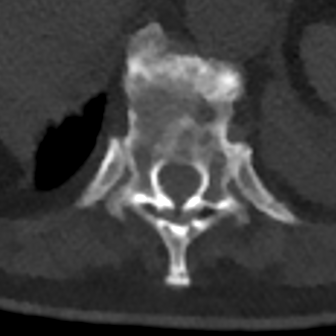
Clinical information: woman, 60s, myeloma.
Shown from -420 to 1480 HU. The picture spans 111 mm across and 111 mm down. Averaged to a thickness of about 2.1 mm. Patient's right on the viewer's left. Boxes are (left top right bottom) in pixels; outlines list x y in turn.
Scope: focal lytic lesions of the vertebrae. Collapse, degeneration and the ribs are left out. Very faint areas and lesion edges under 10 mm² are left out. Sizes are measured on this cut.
Spine CT, axial close-up, 40 keV virtual monoenergetic image; non-contrast, dual-layer spectral CT.
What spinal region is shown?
Thoracic spine.
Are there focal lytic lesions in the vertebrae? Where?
Lytic lesion, 8 x 6 mm, outline (141 145 147 148 152 157 149 165 143 170 138 168 134 158 134 152).
Lytic lesion, 9 x 5 mm, seen as 2 separate areas, of which the first was measured, outline (215 152 223 155 223 166 220 169 220 177 211 179 209 165) and (195 103 214 123).